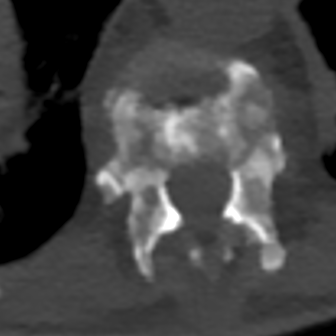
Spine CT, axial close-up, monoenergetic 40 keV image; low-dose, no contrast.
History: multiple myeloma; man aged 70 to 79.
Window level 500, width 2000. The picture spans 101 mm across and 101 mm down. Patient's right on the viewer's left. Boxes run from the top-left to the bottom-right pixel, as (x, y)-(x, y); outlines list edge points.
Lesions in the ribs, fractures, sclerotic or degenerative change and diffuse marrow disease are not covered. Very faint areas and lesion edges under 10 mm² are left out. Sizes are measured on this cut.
The slice lies in the thoracic spine.
Vertebra: (106, 61)-(284, 275).
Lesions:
Osteolytic lesion, 11 mm, at (129, 133)-(154, 164). Osteolytic lesion, 21 mm, outline (247, 84) (251, 84) (258, 91) (258, 104) (246, 104) (245, 123) (253, 128) (257, 123) (265, 123) (265, 133) (252, 147) (251, 153) (246, 149) (236, 121) (236, 101) (243, 94).
In all, two osteolytic lesions on this image. Largest: 21 mm.